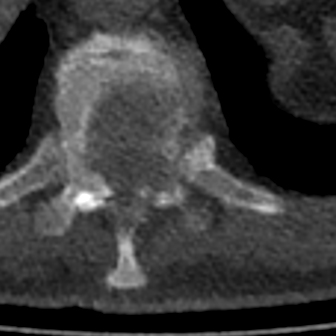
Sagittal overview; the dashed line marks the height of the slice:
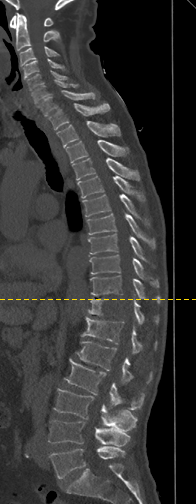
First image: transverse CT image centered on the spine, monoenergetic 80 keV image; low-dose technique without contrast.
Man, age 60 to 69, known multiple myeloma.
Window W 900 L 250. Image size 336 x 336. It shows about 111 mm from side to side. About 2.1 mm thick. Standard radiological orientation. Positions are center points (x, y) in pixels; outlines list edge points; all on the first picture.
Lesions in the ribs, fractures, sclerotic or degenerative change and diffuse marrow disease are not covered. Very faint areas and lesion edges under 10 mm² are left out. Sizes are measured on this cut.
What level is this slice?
Levels in the slice: T10 and T11.
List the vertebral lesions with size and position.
- Focal osteolytic lesion, 17 x 14 mm, at center (109, 118).